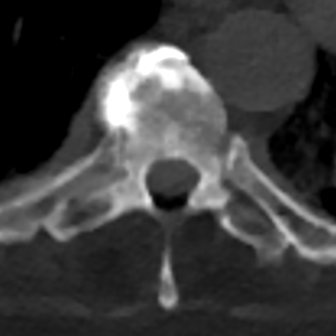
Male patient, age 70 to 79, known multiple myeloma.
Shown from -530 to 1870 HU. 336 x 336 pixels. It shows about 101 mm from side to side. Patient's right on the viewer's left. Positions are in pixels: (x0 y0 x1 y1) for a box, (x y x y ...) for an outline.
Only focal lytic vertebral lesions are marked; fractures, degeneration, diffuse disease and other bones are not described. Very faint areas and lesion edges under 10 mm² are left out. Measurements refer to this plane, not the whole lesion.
Axial CT of the spine, zoomed in, virtual monoenergetic reconstruction at 40 keV; non-contrast, dual-layer spectral CT.
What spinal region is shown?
Region: thoracic spine.
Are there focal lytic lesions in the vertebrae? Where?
No focal lytic lesion is marked on this image.